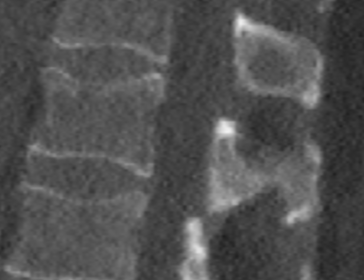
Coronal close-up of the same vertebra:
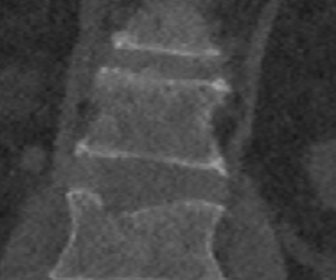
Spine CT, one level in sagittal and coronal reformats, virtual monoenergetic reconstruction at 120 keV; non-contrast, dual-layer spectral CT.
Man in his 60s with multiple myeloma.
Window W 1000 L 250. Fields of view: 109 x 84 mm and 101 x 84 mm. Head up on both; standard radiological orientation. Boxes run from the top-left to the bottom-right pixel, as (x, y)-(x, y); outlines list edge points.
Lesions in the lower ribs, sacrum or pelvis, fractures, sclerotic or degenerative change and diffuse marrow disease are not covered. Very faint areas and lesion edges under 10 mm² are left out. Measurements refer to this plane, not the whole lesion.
Thoracic and lumbar spine.
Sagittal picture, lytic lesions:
Focal lytic lesion, 8 x 6 mm, at (53, 95)-(75, 118).
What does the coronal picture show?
Focal lytic lesion, 9 x 4 mm, at (167, 102)-(192, 122).
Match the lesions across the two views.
Sagittal (53, 95)-(75, 118) matches coronal (167, 102)-(192, 122); AP 7 mm, transverse 8 mm, craniocaudal 7 mm.